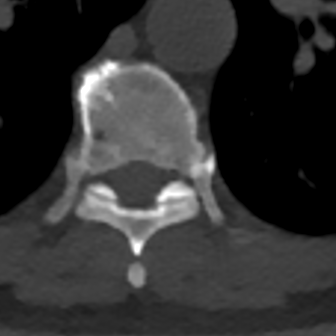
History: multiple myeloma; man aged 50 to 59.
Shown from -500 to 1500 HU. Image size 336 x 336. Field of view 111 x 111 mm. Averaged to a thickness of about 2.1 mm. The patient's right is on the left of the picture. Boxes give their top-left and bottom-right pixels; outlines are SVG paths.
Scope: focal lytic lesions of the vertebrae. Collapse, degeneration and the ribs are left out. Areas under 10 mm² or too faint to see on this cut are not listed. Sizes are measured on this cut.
Spine CT, axial close-up, monoenergetic 40 keV image; non-contrast, dual-layer spectral CT.
The slice lies in the thoracic spine.
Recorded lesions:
No focal lytic lesion is marked on this image.